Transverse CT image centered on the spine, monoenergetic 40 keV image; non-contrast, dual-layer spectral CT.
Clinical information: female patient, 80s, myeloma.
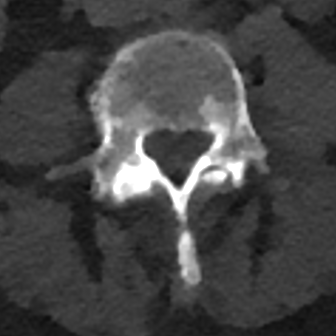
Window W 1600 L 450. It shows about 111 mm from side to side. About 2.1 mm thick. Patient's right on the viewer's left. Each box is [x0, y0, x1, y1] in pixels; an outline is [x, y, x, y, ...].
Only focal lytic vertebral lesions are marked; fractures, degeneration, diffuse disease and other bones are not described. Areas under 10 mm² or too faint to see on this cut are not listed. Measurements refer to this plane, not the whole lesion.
Region: lumbar spine.
Levels in the slice: L3 and L4.
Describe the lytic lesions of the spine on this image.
No lytic lesion is recorded on this cut.